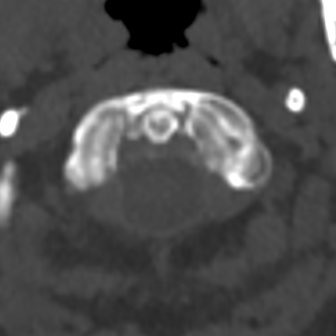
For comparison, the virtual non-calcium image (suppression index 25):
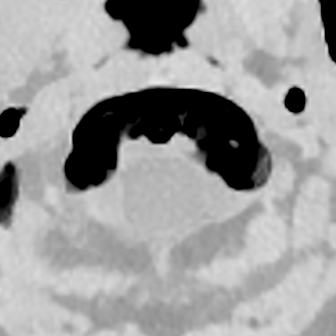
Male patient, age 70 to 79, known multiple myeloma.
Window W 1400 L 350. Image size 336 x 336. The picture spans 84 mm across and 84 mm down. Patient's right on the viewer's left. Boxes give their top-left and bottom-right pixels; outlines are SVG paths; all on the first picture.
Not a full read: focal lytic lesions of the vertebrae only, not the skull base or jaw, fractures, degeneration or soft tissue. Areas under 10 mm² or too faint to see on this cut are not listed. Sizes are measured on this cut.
First image: transverse CT image centered on the spine, conventional reconstruction; low-dose technique without contrast.
The slice cuts parts of C1 and C2.
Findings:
No lytic lesion is recorded on this cut.